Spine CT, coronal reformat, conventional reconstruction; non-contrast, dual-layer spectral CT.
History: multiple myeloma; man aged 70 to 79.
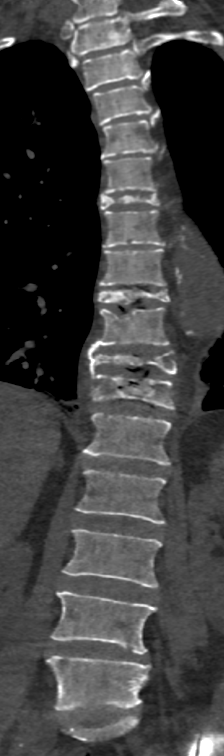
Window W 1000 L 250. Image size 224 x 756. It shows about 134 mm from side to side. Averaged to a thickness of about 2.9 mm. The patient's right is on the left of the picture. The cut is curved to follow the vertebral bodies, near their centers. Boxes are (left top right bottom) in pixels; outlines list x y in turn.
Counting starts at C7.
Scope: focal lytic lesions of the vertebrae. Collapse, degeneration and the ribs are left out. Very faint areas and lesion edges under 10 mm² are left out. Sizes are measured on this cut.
Vertebrae in view: C7 to L5.
Vertebrae:
C7: (73 0 119 22); T1: (70 17 131 54); T2: (83 50 141 90); T3: (93 86 150 124); T4: (103 120 157 156); T5: (104 157 155 193); T6: (101 193 158 208); T7: (104 211 162 245); T8: (101 249 164 284); T9: (98 290 169 304); T10: (91 308 168 349); T11: (88 349 176 374); T12: (91 375 173 409); L1: (83 413 170 464); L2: (76 470 165 523); L3: (62 529 162 587); L4: (50 591 156 653); L5: (47 656 150 709)
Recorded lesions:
[{"label": "focal osteolytic lesion", "size": "6 x 4 mm", "location": "(114 22 122 29)"},
{"label": "focal osteolytic lesion", "size": "7 x 4 mm", "location": "(109 134 117 143)"},
{"label": "focal osteolytic lesion", "size": "8 x 6 mm", "location": "(133 126 146 136)"},
{"label": "focal osteolytic lesion", "size": "6 x 3 mm", "location": "(111 169 116 178)"},
{"label": "focal osteolytic lesion", "size": "9 x 6 mm", "location": "(163 354 173 366)"},
{"label": "focal osteolytic lesion", "size": "6 x 4 mm", "location": "(104 385 113 392)"},
{"label": "focal osteolytic lesion", "size": "11 x 8 mm", "location": "(152 385 168 397)"},
{"label": "focal osteolytic lesion", "size": "14 x 8 mm", "location": "(140 434 160 446)"},
{"label": "focal osteolytic lesion", "size": "9 x 6 mm", "location": "(67 608 77 620)"},
{"label": "focal osteolytic lesion", "size": "5 x 3 mm", "location": "(60 660 67 665)"}]